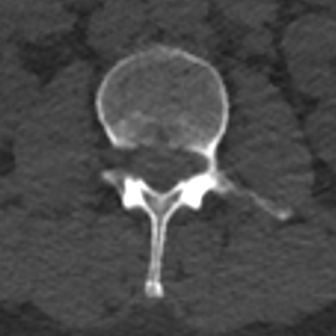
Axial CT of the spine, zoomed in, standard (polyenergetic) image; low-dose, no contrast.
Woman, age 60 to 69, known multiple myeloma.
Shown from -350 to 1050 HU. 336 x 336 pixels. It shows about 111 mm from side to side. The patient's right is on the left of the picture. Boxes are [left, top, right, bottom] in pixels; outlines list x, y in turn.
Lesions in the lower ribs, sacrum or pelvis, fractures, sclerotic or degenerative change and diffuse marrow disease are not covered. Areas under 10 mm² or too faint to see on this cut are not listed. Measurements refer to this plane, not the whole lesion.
Region: lumbar spine.
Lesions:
No lytic lesion was outlined on this cut.